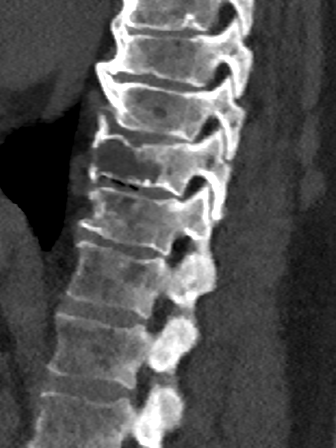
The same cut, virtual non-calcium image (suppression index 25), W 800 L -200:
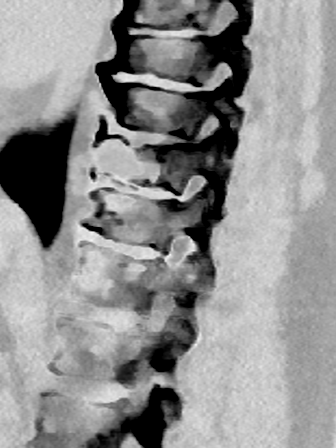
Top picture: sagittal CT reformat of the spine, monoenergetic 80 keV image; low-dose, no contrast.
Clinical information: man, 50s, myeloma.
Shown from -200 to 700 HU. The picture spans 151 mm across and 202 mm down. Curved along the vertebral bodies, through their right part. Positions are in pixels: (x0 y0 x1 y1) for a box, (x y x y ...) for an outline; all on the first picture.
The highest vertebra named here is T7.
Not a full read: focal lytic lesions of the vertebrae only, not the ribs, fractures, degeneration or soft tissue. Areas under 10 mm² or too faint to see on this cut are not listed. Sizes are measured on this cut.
The image shows T7 to L2.
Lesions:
Partly visible lytic lesion, at (181 0 194 4). Lytic lesion, 0.6 x 0.5 cm, at (154 107 166 118). 3.0 x 1.6 cm lytic lesion, outline (107 140 119 140 139 162 150 162 157 166 159 174 155 180 152 182 148 177 138 176 123 178 110 171 100 170 97 165 98 150). 0.8 x 0.4 cm lytic lesion, at (117 197 133 207). 2.2 x 1.4 cm lytic lesion, outline (94 253 98 253 101 258 98 264 101 269 101 276 108 278 113 286 109 289 109 298 102 297 104 289 102 285 98 285 96 288 88 290 78 282 84 273 84 266 89 266 93 263). 1.0 x 0.7 cm lytic lesion, at (125 264 144 280). Lytic lesion, 0.5 x 0.4 cm, at (91 345 101 354).
In all, seven lytic lesions on this image.